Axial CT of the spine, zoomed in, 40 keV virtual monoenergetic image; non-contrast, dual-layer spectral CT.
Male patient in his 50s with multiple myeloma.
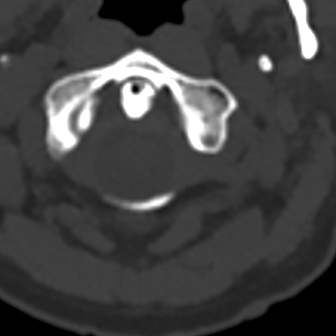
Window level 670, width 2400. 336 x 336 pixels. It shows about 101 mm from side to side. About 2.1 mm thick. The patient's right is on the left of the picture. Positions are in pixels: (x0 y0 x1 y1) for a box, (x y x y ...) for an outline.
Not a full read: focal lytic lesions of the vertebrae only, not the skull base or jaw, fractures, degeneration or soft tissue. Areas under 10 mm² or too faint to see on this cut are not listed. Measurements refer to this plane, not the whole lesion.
Levels in the slice: C1 and C2.
Vertebra: (44 49 236 211).
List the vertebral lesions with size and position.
No focal lytic lesion is marked on this image.